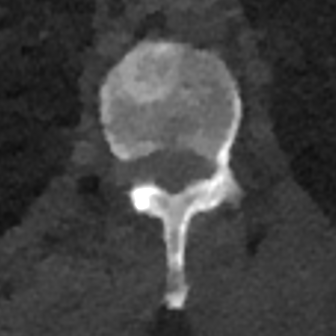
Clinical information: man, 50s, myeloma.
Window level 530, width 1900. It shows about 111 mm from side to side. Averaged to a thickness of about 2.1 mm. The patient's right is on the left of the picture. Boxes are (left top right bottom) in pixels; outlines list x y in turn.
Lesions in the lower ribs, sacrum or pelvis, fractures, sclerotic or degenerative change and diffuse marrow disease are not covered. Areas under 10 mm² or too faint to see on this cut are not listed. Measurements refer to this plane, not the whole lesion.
Axial CT of the spine, zoomed in, monoenergetic 40 keV image; non-contrast, dual-layer spectral CT.
Region: lumbar spine.
Vertebra: (99 40 240 309).
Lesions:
No focal lytic lesion is marked on this image.